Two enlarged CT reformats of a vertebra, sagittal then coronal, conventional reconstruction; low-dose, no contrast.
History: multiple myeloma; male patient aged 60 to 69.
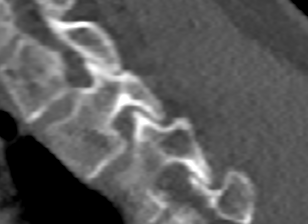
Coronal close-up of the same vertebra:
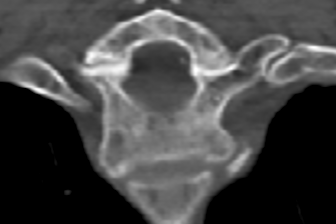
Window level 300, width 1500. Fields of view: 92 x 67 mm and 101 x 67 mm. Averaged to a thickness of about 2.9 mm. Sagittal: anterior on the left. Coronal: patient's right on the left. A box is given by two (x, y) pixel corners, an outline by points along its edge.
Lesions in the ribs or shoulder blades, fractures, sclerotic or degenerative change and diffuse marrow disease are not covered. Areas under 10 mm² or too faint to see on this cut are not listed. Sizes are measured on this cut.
Region: cervical and thoracic spine.
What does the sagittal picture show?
7 by 3 mm focal osteolytic lesion, at (7, 68)-(28, 79). Focal osteolytic lesion, 9 by 4 mm, outline (85, 129) (102, 136) (107, 148) (100, 149) (86, 141).
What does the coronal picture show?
5 by 4 mm focal osteolytic lesion, at (109, 133)-(124, 147).
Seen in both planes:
Sagittal (85, 129)-(107, 149) matches coronal (109, 133)-(124, 147).